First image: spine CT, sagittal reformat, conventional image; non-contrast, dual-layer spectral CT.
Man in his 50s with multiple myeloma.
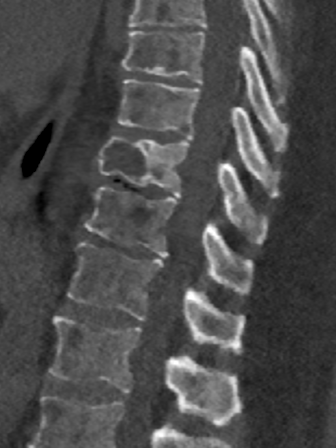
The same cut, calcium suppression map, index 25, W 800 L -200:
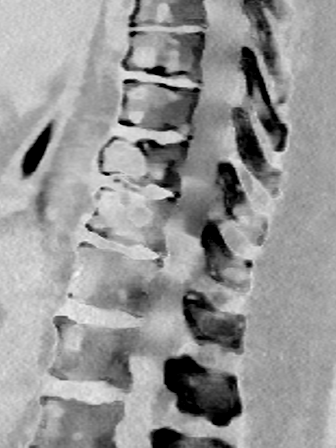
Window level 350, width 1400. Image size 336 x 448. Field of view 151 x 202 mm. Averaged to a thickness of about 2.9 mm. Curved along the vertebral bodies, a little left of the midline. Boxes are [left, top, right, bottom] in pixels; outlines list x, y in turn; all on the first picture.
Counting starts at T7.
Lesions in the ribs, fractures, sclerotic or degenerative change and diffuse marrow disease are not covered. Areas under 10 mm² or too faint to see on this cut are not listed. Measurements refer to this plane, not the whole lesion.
The image shows T7 to L2.
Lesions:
Osteolytic lesion, 1.0 x 0.7 cm, at [157, 3, 171, 21]. 1.1 x 0.8 cm osteolytic lesion, at [133, 48, 154, 67]. 1.0 x 0.6 cm osteolytic lesion, at [166, 49, 178, 71]. 0.6 x 0.5 cm osteolytic lesion, at [129, 112, 141, 122]. Osteolytic lesion, 0.6 x 0.4 cm, at [131, 89, 143, 97]. 0.4 x 0.4 cm osteolytic lesion, at [180, 125, 189, 133]. 2.2 x 1.4 cm osteolytic lesion, in 2 parts (size of the first), [105, 142, 150, 176] and [152, 168, 162, 178]. 1.0 x 0.9 cm osteolytic lesion, at [129, 204, 150, 226]. Osteolytic lesion, 0.4 x 0.3 cm, at [118, 291, 126, 297]. Osteolytic lesion, 1.1 x 0.7 cm, at [68, 327, 82, 350]. Osteolytic lesion, 1.0 x 0.7 cm, at [46, 402, 63, 422].
Summary: eleven osteolytic lesions. The largest measures 2.2 x 1.4 cm.